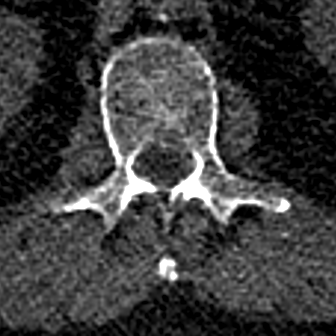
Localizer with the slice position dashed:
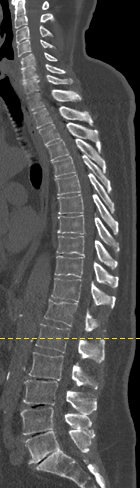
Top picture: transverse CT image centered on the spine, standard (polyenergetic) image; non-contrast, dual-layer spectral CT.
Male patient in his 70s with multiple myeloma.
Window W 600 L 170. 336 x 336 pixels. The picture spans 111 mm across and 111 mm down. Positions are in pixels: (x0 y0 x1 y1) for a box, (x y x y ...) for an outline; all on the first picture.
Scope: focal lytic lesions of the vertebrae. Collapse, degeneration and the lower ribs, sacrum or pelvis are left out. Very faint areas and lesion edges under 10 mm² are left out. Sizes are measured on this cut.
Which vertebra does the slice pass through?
This is L1.
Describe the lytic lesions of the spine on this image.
No focal lytic lesion is marked on this image.